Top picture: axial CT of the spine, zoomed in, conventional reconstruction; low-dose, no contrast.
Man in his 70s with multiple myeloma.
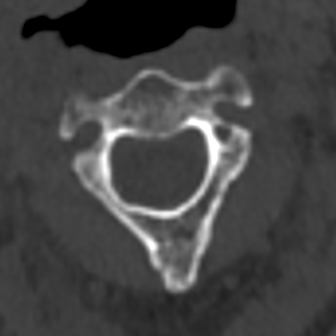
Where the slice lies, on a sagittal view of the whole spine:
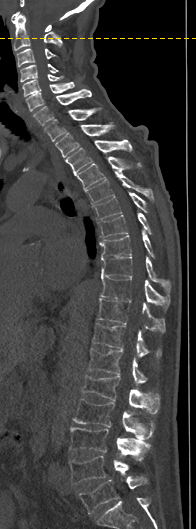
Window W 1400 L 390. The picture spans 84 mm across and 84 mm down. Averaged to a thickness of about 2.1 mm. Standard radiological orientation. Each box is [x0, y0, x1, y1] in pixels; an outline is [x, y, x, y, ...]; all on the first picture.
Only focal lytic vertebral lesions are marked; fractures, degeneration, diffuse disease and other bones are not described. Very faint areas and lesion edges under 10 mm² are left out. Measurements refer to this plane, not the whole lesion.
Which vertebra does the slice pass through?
The slice passes through C2.
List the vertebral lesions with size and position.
10 x 5 mm osteolytic lesion, at [134, 78, 175, 99].